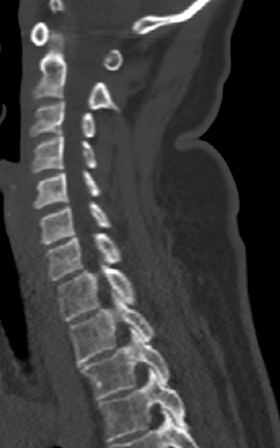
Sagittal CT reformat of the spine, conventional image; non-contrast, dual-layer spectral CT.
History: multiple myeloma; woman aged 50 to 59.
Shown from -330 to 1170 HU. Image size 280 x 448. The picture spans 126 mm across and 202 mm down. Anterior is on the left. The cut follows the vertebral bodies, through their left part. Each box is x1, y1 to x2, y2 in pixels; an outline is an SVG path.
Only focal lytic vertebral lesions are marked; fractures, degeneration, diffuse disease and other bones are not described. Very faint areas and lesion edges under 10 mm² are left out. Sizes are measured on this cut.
The image shows C1 to T5.
Vertebrae:
C1: x1=31 y1=21 x2=122 y2=69
C2: x1=33 y1=34 x2=112 y2=109
C3: x1=31 y1=101 x2=95 y2=136
C4: x1=33 y1=135 x2=95 y2=172
C5: x1=35 y1=172 x2=99 y2=206
C6: x1=39 y1=203 x2=110 y2=244
C7: x1=47 y1=233 x2=120 y2=280
T1: x1=57 y1=267 x2=134 y2=320
T2: x1=70 y1=296 x2=153 y2=365
T3: x1=82 y1=330 x2=169 y2=399
T4: x1=98 y1=369 x2=185 y2=441
T5: x1=109 y1=411 x2=198 y2=447
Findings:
4 x 3 mm focal lytic lesion, at x1=47 y1=66 x2=56 y2=72.
Summary: one focal lytic lesion.